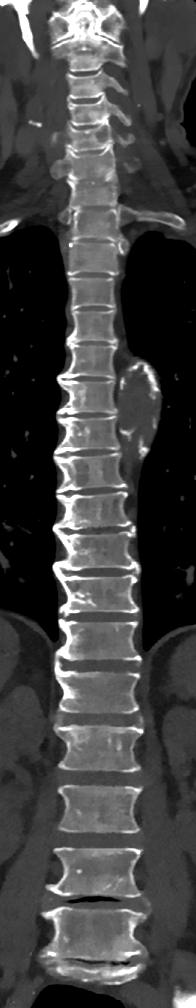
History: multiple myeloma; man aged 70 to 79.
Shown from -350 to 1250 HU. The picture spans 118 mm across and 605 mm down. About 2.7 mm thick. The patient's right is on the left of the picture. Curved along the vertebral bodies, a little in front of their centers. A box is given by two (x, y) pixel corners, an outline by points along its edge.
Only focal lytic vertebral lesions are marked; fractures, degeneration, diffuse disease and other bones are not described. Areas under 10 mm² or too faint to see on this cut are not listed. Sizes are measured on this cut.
Coronal reconstruction of a spine CT, virtual monoenergetic reconstruction at 40 keV; unenhanced low-dose dual-energy scan.
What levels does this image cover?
The image shows C1 to L5.
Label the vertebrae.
C1: (48, 6)-(124, 42); C2: (51, 11)-(124, 71); C3: (65, 71)-(124, 99); C4: (68, 96)-(130, 125); C5: (51, 122)-(134, 151); C6: (50, 145)-(134, 181); C7: (67, 175)-(119, 208); T1: (70, 209)-(121, 240); T2: (67, 243)-(118, 274); T3: (69, 278)-(115, 308); T4: (68, 310)-(116, 342); T5: (59, 344)-(116, 377); T6: (58, 380)-(116, 413); T7: (56, 417)-(119, 452); T8: (54, 454)-(125, 492); T9: (54, 492)-(130, 529); T10: (54, 531)-(139, 569); T11: (56, 570)-(138, 614); T12: (56, 620)-(140, 660); L1: (56, 664)-(139, 713); L2: (54, 726)-(142, 771); L3: (59, 784)-(140, 832); L4: (47, 848)-(140, 896); L5: (42, 907)-(145, 960)
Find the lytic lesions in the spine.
- 9 by 5 mm focal lytic lesion, at (104, 52)-(118, 59).
- 9 by 7 mm focal lytic lesion, at (96, 129)-(107, 142).
- 8 by 3 mm focal lytic lesion, at (104, 349)-(109, 361).
- 8 by 5 mm focal lytic lesion, at (106, 589)-(116, 599).